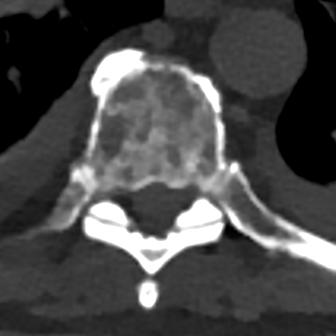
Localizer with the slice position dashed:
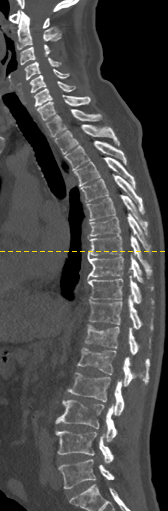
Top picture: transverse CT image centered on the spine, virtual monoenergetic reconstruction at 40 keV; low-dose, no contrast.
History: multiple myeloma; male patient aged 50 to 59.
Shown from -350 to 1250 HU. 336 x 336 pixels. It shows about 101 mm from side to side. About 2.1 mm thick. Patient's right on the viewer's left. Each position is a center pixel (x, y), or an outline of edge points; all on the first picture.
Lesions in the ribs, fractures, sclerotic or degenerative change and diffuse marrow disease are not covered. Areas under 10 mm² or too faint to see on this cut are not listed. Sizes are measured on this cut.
The slice cuts parts of T7, T8 and T9.
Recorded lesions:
- 14 x 9 mm lytic lesion, in 4 parts (size of the first), center (113, 136), outline (150, 71) (177, 74) (185, 81) (186, 91) (198, 100) (198, 104) (192, 108) (191, 117) (187, 117) (178, 105) (166, 104) (171, 100) (174, 85) (162, 85) (161, 78) (150, 76), center (127, 94) and center (208, 151).
- 8 x 4 mm lytic lesion, at center (172, 156).